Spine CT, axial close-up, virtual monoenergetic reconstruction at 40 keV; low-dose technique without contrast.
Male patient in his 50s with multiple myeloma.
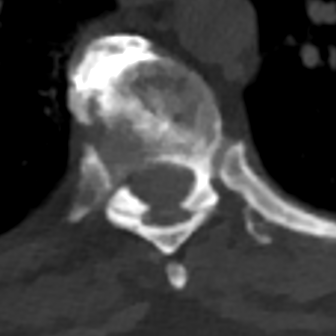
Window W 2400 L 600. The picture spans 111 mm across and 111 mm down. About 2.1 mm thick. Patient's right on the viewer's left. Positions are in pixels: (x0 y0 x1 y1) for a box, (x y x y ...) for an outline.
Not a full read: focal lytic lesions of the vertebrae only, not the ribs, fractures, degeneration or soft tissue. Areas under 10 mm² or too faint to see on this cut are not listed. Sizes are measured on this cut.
Region: thoracic spine.
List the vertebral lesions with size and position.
12 x 5 mm lytic lesion, in 2 parts (size of the first), (136 75 172 89) and (177 78 185 91).
Summary: one lytic lesion.